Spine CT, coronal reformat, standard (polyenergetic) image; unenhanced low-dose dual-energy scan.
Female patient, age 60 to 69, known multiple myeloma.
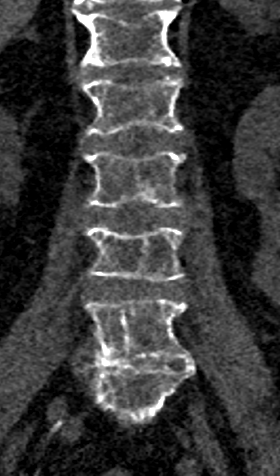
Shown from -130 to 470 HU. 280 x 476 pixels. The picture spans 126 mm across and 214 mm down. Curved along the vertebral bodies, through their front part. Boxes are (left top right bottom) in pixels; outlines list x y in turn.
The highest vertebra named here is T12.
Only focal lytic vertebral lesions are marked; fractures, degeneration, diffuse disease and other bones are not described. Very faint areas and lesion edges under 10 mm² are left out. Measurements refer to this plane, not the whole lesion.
Vertebrae in view: T12 to L5.
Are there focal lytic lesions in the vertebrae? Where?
[{"label": "osteolytic lesion", "size": "16 mm", "location": "in 2 parts (size of the first), (150 236 170 268) and (119 240 141 266)", "density": "mean about 20 HU"},
{"label": "osteolytic lesion", "size": "9 mm", "location": "(105 325 122 345)", "density": "mean about 60 HU"},
{"label": "osteolytic lesion", "size": "19 mm", "location": "(131 305 158 344)", "density": "mean about 60 HU"}]